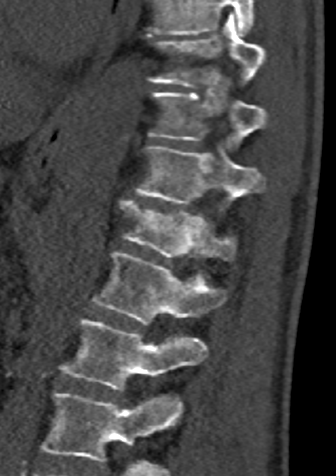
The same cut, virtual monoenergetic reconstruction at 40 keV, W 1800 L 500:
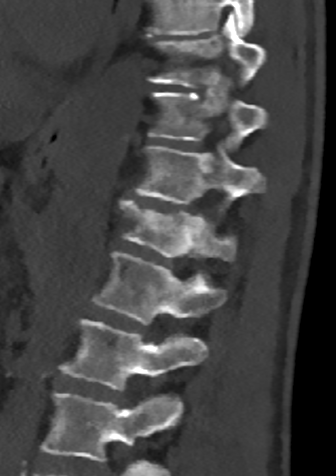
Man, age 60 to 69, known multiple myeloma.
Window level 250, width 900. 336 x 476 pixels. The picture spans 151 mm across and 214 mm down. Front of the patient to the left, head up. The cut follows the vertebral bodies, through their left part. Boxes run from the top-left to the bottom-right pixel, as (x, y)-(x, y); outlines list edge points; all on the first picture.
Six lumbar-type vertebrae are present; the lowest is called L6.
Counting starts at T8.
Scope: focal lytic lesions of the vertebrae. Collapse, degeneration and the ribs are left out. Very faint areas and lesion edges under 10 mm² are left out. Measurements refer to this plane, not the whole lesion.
First image: spine CT, sagittal reformat, standard (polyenergetic) image; unenhanced low-dose dual-energy scan.
The image shows T8 to L4.
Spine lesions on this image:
8 by 3 mm osteolytic lesion, at (120, 264)-(127, 280).
6 by 3 mm osteolytic lesion, at (107, 337)-(117, 346).